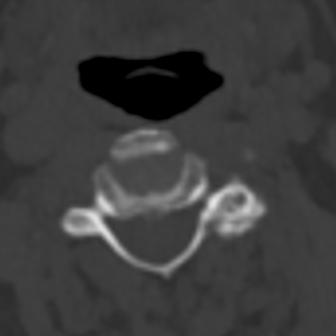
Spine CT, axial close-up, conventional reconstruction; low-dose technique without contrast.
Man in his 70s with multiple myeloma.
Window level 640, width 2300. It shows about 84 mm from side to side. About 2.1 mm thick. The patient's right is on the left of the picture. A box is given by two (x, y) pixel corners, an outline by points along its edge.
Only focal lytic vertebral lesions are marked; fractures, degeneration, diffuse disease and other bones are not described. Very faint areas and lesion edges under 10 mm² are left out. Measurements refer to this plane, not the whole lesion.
Cervical spine.
Recorded lesions:
No focal lytic lesion is marked on this image.